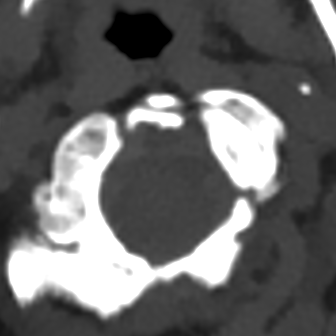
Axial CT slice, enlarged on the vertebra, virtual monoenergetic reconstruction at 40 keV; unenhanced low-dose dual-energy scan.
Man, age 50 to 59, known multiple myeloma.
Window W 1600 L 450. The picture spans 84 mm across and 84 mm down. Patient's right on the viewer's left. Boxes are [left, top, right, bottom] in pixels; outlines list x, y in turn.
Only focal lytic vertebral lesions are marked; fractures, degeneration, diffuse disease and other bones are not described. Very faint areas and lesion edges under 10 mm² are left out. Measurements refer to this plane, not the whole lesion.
This is C1.
C1 lies at [135, 91, 282, 199].
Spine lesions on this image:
No lytic lesion is recorded on this cut.